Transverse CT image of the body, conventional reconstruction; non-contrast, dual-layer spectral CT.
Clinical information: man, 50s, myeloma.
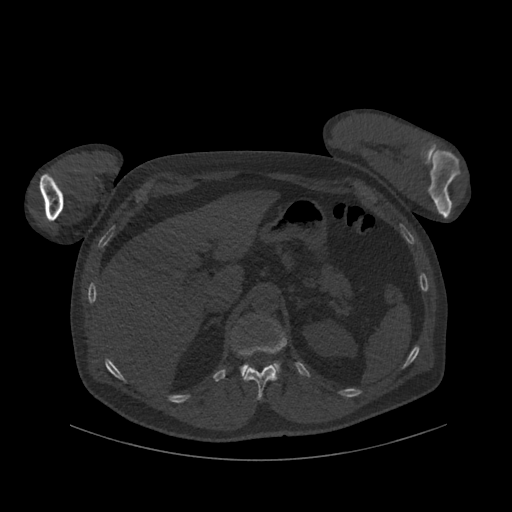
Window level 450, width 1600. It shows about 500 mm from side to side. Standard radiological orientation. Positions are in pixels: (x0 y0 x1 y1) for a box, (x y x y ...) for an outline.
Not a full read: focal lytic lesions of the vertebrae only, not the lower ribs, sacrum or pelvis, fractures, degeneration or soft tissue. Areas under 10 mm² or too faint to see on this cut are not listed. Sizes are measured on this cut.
Region: thoracic and lumbar spine.
The slice cuts parts of T12 and L1.
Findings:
No lytic lesion was outlined on this cut.